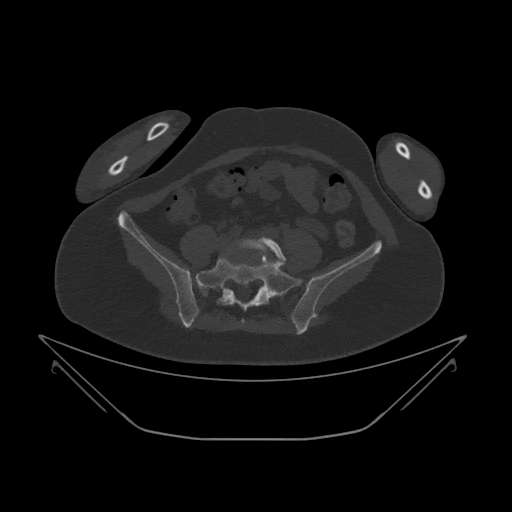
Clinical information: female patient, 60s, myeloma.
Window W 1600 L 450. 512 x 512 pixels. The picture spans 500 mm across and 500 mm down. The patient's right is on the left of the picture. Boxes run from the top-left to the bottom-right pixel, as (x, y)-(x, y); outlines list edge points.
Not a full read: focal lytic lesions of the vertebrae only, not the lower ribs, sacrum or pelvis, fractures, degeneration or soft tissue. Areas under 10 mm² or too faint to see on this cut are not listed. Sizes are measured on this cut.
Transverse CT image of the body, virtual monoenergetic reconstruction at 120 keV; low-dose technique without contrast.
Region: lumbar spine.
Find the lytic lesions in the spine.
No lytic lesion is recorded on this cut.